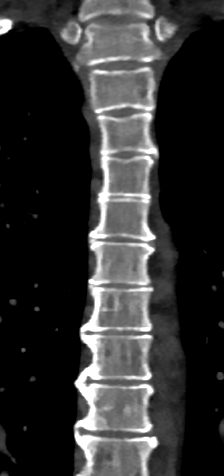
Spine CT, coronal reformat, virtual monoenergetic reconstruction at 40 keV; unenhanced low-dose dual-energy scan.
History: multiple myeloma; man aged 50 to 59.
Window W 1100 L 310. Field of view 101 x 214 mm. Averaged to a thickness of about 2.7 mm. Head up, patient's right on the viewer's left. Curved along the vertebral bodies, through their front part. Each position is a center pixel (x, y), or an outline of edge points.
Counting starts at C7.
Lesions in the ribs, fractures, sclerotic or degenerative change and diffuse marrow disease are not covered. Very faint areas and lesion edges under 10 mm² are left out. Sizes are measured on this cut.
The image shows C7 to T10.
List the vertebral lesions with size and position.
10 mm lytic lesion, at center (140, 87). 10 mm lytic lesion, at center (136, 356). Lytic lesion, 11 mm, at center (103, 459).
In all, three lytic lesions on this image.